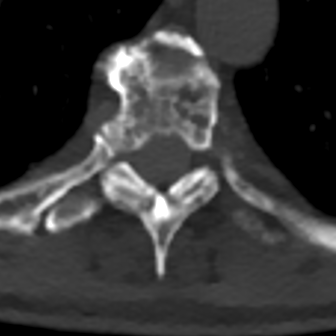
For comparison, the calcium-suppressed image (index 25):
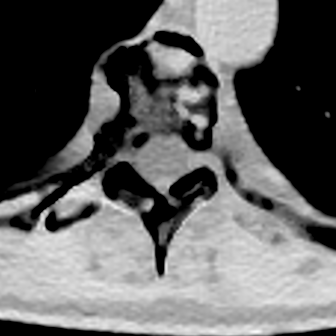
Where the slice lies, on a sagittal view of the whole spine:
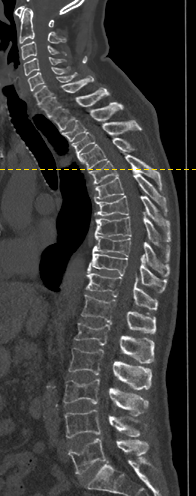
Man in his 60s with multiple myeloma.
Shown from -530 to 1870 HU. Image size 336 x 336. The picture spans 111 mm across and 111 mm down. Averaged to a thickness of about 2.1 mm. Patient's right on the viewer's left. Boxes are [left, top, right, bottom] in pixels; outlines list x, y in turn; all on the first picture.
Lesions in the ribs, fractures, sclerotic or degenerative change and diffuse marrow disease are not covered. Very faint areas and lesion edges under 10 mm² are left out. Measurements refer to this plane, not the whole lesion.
First image: axial CT of the spine, zoomed in, monoenergetic 40 keV image; low-dose, no contrast.
The slice cuts parts of T4, T5 and T6.
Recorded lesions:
Osteolytic lesion, 7 mm, at [136, 88, 148, 109]. Osteolytic lesion, 16 mm, outline [185, 86, 192, 91, 202, 93, 196, 101, 185, 100, 181, 106, 191, 115, 201, 115, 207, 118, 208, 123, 204, 128, 198, 128, 195, 123, 183, 117, 176, 109, 179, 101, 177, 91].
Summary: two osteolytic lesions. Largest: 16 mm.